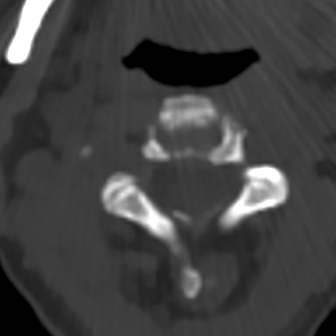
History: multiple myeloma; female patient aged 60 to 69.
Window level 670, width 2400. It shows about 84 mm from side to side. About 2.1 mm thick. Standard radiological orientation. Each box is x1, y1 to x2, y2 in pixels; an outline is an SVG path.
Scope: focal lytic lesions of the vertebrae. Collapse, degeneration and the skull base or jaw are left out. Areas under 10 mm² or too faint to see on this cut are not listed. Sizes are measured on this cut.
Spine CT, axial close-up, virtual monoenergetic reconstruction at 40 keV; low-dose, no contrast.
The slice cuts parts of C2 and C3.
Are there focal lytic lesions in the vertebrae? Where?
No lytic lesion is recorded on this cut.